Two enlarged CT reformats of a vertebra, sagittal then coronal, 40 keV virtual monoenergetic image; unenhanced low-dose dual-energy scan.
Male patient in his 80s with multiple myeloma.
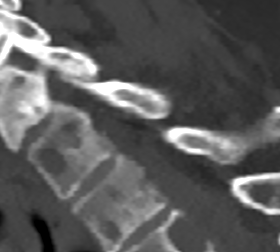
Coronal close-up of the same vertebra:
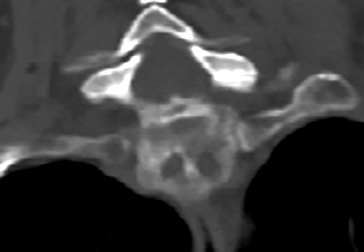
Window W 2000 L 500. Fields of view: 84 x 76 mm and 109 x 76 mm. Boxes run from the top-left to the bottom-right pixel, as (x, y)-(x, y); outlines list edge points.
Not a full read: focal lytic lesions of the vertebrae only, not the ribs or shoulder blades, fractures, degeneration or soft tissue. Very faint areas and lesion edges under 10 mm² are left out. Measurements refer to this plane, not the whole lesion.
The pictures show the cervical and thoracic spine.
The pictures are centered on T1. Neighbors in view: C6, C7, T2 and T3.
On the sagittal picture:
10 x 7 mm osteolytic lesion, at (38, 144)-(66, 174). 5 x 4 mm osteolytic lesion, at (61, 121)-(76, 133). 6 x 4 mm osteolytic lesion, at (106, 221)-(118, 240). Osteolytic lesion, partly shown, at (168, 217)-(206, 251).
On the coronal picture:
8 x 6 mm osteolytic lesion, at (160, 155)-(182, 177). 10 x 8 mm osteolytic lesion, at (196, 147)-(221, 177).
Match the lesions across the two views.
Sagittal (38, 144)-(66, 174) matches coronal (196, 147)-(221, 177).